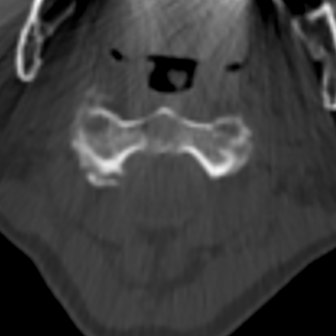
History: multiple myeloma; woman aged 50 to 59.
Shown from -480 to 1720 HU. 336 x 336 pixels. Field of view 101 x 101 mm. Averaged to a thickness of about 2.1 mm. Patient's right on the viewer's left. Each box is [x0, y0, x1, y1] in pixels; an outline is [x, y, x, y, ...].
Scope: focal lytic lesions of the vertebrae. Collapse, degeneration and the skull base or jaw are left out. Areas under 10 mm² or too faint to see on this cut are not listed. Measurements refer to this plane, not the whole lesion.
Axial CT slice, enlarged on the vertebra, standard (polyenergetic) image; low-dose, no contrast.
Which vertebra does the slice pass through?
The slice cuts parts of C1 and C2.
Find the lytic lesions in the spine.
No focal lytic lesion is marked on this image.